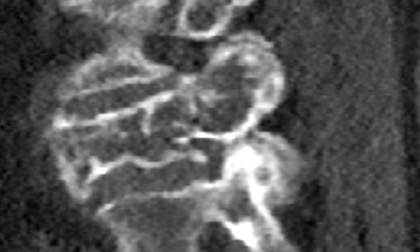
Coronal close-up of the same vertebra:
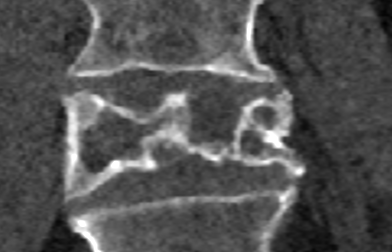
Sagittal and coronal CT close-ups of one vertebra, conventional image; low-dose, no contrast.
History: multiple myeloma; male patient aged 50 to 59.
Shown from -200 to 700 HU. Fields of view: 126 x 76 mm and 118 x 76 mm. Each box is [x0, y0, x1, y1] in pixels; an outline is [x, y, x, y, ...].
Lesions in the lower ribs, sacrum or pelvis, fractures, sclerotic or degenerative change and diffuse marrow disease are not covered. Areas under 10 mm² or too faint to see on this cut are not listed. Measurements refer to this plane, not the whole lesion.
Region: lumbar spine.
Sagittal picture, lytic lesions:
[{"label": "focal osteolytic lesion", "size": "2.4 x 0.7 cm", "location": "[106, 130, 183, 155]"},
{"label": "focal osteolytic lesion", "size": "0.8 x 0.6 cm", "location": "[157, 100, 179, 119]"},
{"label": "focal osteolytic lesion", "size": "1.5 x 0.7 cm", "location": "outline [232, 100, 250, 103, 241, 109, 243, 114, 228, 130, 211, 131, 209, 127, 212, 124, 212, 114, 220, 113]"}]
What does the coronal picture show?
[{"label": "focal osteolytic lesion", "size": "0.5 x 0.3 cm", "location": "in 2 parts (size of the first), [109, 41, 125, 50] and [104, 19, 116, 32]"},
{"label": "focal osteolytic lesion", "size": "2.2 x 1.4 cm", "location": "[81, 116, 145, 171]"},
{"label": "focal osteolytic lesion", "size": "0.8 x 0.6 cm", "location": "[240, 131, 265, 153]"}]
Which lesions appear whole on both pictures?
Sagittal [106, 130, 183, 155] matches coronal [240, 131, 265, 153]; AP 23 mm, transverse 8 mm, craniocaudal 8 mm.